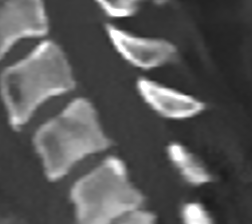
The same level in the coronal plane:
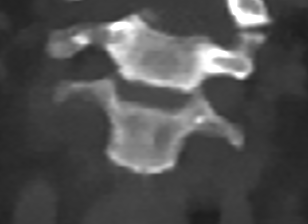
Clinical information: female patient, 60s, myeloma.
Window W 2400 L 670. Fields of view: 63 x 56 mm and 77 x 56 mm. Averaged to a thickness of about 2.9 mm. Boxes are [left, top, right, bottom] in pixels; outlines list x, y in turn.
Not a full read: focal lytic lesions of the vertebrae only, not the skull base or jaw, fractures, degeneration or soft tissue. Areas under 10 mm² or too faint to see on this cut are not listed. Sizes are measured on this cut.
Sagittal and coronal CT close-ups of one vertebra, monoenergetic 40 keV image; non-contrast, dual-layer spectral CT.
Region: cervical spine.
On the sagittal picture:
- 5 x 3 mm focal lytic lesion, at [9, 84, 21, 102].
- 8 x 5 mm focal lytic lesion, at [41, 132, 62, 161].
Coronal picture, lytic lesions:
8 x 5 mm focal lytic lesion, at [154, 123, 180, 151].
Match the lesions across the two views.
Sagittal [41, 132, 62, 161] matches coronal [154, 123, 180, 151]; AP 5 mm, transverse 7 mm, craniocaudal 7 mm.